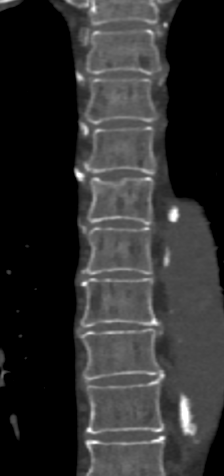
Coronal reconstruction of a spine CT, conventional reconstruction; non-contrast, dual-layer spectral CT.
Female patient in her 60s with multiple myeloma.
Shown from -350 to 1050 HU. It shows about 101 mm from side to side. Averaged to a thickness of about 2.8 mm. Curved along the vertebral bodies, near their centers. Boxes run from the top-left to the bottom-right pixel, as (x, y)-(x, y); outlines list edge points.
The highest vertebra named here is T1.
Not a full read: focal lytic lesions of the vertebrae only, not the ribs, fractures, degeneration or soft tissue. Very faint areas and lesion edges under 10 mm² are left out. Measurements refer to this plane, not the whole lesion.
Levels shown: T1 to T10.
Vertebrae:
T1: (89, 0)-(158, 24)
T2: (87, 29)-(161, 74)
T3: (85, 78)-(156, 123)
T4: (85, 126)-(156, 173)
T5: (87, 177)-(152, 223)
T6: (83, 227)-(152, 273)
T7: (80, 280)-(157, 326)
T8: (81, 329)-(162, 379)
T9: (87, 381)-(163, 433)
T10: (85, 437)-(165, 475)
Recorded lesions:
[{"label": "lytic lesion", "size": "7 by 5 mm", "location": "(139, 56)-(150, 67)"},
{"label": "lytic lesion", "size": "8 by 5 mm", "location": "(95, 85)-(106, 101)"},
{"label": "lytic lesion", "size": "4 by 3 mm", "location": "(116, 198)-(123, 207)"},
{"label": "lytic lesion", "size": "8 by 5 mm", "location": "(135, 192)-(146, 208)"},
{"label": "lytic lesion", "size": "8 by 6 mm", "location": "(128, 238)-(140, 256)"},
{"label": "lytic lesion", "size": "16 by 5 mm", "location": "(91, 282)-(102, 317)"},
{"label": "lytic lesion", "size": "4 by 3 mm", "location": "(136, 294)-(144, 301)"},
{"label": "lytic lesion", "size": "8 by 4 mm", "location": "(142, 409)-(152, 424)"}]